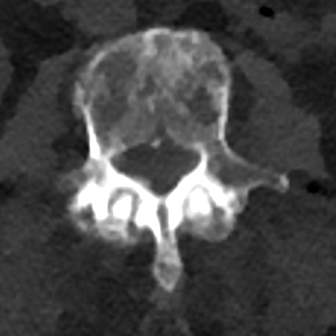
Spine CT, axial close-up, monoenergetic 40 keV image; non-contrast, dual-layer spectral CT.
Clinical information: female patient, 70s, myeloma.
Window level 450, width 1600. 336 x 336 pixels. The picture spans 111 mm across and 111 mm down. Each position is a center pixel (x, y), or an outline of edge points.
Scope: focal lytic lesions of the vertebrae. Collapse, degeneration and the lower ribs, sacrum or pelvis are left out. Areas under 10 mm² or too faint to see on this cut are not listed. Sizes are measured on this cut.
The slice lies in the lumbar spine.
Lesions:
Focal osteolytic lesion, 1.3 x 0.9 cm, outline (199, 86) (204, 87) (211, 96) (209, 106) (218, 116) (208, 124) (202, 124) (184, 103) (184, 99) (190, 99) (193, 91). 0.8 x 0.5 cm focal osteolytic lesion, at center (210, 70).
Total: two focal osteolytic lesions. The largest measures 1.3 x 0.9 cm.